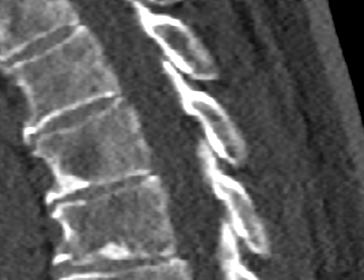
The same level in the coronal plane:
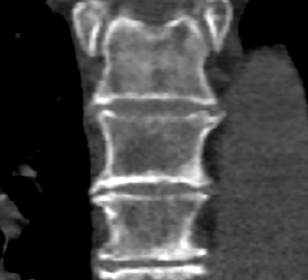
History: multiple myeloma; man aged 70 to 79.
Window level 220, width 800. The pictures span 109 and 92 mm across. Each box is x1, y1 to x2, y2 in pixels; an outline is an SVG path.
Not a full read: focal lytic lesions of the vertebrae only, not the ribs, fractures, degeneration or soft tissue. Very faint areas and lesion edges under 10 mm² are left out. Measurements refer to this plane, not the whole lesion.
Sagittal and coronal CT close-ups of one vertebra, conventional reconstruction; low-dose, no contrast.
The pictures show the thoracic spine.
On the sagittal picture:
Focal osteolytic lesion, 1.2 x 0.8 cm, at x1=69 y1=140 x2=97 y2=177; about 50 HU inside.
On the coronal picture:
0.6 x 0.4 cm focal osteolytic lesion, at x1=109 y1=73 x2=121 y2=91. 0.6 x 0.5 cm focal osteolytic lesion, at x1=151 y1=69 x2=167 y2=89. 0.5 x 0.4 cm focal osteolytic lesion, at x1=174 y1=27 x2=186 y2=41. 1.7 x 1.1 cm focal osteolytic lesion, at x1=119 y1=135 x2=174 y2=172; about 60 HU inside. Focal osteolytic lesion, 0.7 x 0.5 cm, at x1=122 y1=205 x2=137 y2=226.
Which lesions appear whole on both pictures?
Sagittal x1=69 y1=140 x2=97 y2=177 matches coronal x1=119 y1=135 x2=174 y2=172; AP 8 mm, transverse 17 mm, craniocaudal 11 mm.